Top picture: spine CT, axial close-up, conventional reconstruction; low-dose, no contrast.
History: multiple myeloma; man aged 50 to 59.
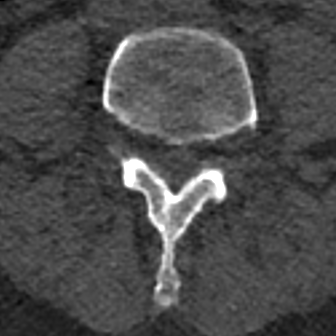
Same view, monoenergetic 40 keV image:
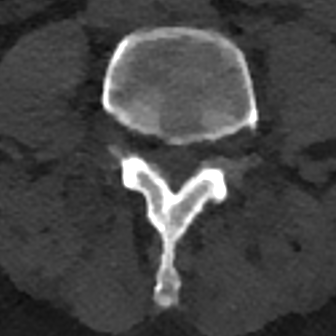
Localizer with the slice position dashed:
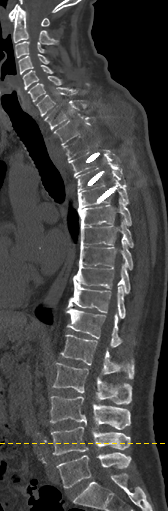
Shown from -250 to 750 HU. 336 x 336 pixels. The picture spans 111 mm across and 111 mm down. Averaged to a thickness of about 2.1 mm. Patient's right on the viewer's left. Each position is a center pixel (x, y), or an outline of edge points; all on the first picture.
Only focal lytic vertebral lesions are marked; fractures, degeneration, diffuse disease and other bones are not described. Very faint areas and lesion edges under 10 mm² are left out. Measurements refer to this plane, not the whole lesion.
This is L4.
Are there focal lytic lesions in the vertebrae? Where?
No focal lytic lesion is marked on this image.